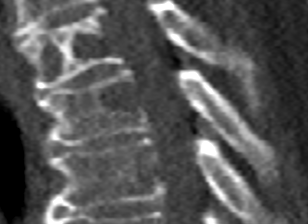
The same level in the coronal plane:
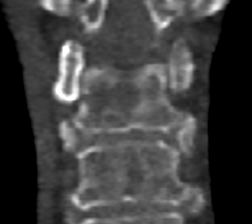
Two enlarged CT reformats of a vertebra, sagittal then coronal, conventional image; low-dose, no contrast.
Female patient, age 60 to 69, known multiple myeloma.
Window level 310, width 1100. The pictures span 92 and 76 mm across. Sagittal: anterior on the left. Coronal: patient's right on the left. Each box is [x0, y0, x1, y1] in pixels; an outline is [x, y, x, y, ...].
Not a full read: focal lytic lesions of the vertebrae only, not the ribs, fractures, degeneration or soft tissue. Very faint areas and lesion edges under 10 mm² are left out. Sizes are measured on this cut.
Region: thoracic spine.
Centered on T6. Neighbors in view: T4, T5, T7 and T8.
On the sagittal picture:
16 by 10 mm osteolytic lesion, in 2 parts (size of the first), [73, 17, 117, 57] and [43, 44, 62, 79]; attenuation near 40 HU. Osteolytic lesion, 14 by 9 mm, at [99, 82, 143, 113]; attenuation near 40 HU.
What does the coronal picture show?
17 by 10 mm osteolytic lesion, at [86, 84, 140, 119]; attenuation near 60 HU. Osteolytic lesion, 6 by 3 mm, at [105, 114, 123, 126]. 7 by 6 mm osteolytic lesion, at [88, 152, 108, 172].
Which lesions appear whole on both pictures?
The lesion at [99, 82, 143, 113] (sagittal) is the one at [86, 84, 140, 119] (coronal): 13 mm front to back, 16 mm side to side, 11 mm tall.